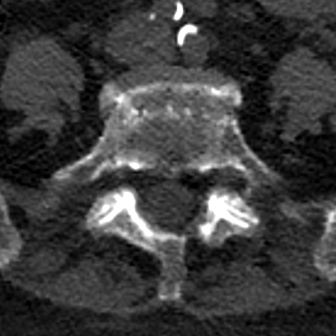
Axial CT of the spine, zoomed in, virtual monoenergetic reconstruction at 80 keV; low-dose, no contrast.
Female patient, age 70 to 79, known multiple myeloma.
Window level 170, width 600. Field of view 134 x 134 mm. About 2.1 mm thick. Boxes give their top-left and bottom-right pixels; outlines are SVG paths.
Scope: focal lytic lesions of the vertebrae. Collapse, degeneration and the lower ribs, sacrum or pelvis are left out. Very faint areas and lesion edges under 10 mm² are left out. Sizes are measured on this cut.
Region: lumbar spine.
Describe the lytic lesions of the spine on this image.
Focal osteolytic lesion, 11 x 6 mm, at x1=224 y1=131 x2=244 y2=155.
In all, one focal osteolytic lesion on this image.